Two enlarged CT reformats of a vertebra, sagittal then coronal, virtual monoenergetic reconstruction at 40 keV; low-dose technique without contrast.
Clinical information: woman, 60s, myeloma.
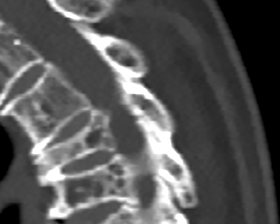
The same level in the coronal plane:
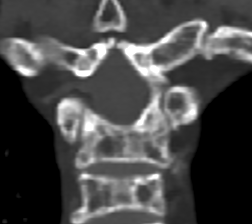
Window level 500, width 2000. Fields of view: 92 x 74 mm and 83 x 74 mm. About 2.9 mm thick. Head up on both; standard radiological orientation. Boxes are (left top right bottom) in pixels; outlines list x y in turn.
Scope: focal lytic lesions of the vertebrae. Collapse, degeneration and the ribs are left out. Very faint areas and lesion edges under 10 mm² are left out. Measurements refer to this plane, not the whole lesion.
Thoracic spine.
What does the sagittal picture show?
Osteolytic lesion, partly visible, at (0 61 7 75).
Osteolytic lesion, 6 mm, seen as 2 separate areas, of which the first was measured, (50 85 66 99) and (41 102 52 114).
Osteolytic lesion, 6 mm, at (85 129 99 145).
Osteolytic lesion, 12 mm, at (67 177 102 205).
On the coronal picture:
Osteolytic lesion, 8 mm, at (97 136 117 155).
Osteolytic lesion, 6 mm, at (147 147 160 159).
Osteolytic lesion, 10 mm, seen as 2 separate areas, of which the first was measured, outline (88 180 95 182 95 189 98 193 106 191 109 194 106 204 92 210 88 205 92 195 87 188) and (138 185 151 200).
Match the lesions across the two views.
Sagittal (85 129 99 145) matches coronal (97 136 117 155); AP 5 mm, transverse 7 mm, craniocaudal 6 mm.